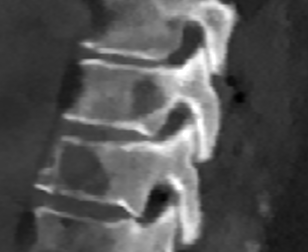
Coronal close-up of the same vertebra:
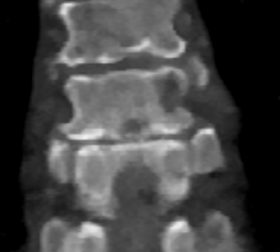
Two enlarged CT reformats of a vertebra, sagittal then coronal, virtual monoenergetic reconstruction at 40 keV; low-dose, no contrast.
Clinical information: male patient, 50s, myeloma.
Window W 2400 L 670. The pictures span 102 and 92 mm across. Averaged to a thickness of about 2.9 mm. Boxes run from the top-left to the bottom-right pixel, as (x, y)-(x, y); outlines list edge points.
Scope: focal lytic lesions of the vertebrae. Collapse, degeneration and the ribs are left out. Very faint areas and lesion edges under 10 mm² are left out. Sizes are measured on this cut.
Thoracic spine.
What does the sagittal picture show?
| Label | Size on this cut | Position |
|---|---|---|
| osteolytic lesion | 14 x 9 mm | (130, 76)-(158, 115) |
| osteolytic lesion | 20 x 14 mm | (59, 145)-(108, 194) |
| osteolytic lesion | 6 x 5 mm | (62, 219)-(78, 235) |
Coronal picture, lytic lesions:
| Label | Size on this cut | Position |
|---|---|---|
| osteolytic lesion | 13 x 7 mm | in 2 parts (size of the first), (159, 73)-(181, 113) and (123, 120)-(145, 132) |